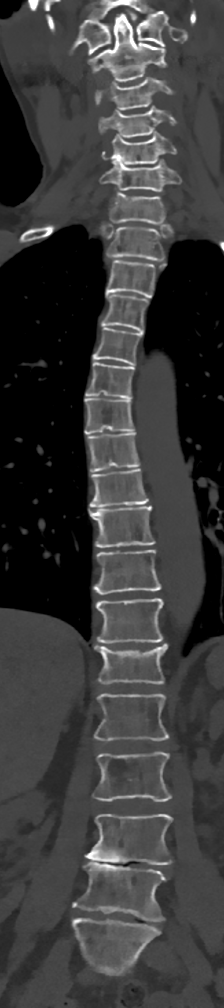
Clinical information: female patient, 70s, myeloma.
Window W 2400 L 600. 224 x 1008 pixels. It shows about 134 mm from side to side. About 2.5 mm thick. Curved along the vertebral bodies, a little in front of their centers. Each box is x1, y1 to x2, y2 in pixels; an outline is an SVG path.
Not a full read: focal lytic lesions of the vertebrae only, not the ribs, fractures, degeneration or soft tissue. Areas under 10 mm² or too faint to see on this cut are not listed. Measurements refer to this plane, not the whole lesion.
Spine CT, coronal reformat, monoenergetic 40 keV image; low-dose, no contrast.
Levels shown: C1 to L5.
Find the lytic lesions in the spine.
[{"label": "focal osteolytic lesion", "size": "9 x 6 mm", "location": "x1=119 y1=54 x2=133 y2=64"},
{"label": "focal osteolytic lesion", "size": "5 x 3 mm", "location": "x1=141 y1=84 x2=148 y2=89"},
{"label": "focal osteolytic lesion", "size": "9 x 6 mm", "location": "x1=122 y1=173 x2=131 y2=186"},
{"label": "focal osteolytic lesion", "size": "6 x 4 mm", "location": "x1=116 y1=245 x2=125 y2=251"},
{"label": "focal osteolytic lesion", "size": "8 x 4 mm", "location": "x1=153 y1=244 x2=160 y2=256"},
{"label": "focal osteolytic lesion", "size": "9 x 4 mm", "location": "x1=126 y1=266 x2=133 y2=279"},
{"label": "focal osteolytic lesion", "size": "10 x 5 mm", "location": "x1=141 y1=275 x2=151 y2=290"},
{"label": "focal osteolytic lesion", "size": "7 x 3 mm", "location": "x1=121 y1=301 x2=125 y2=312"},
{"label": "focal osteolytic lesion", "size": "8 x 3 mm", "location": "x1=135 y1=313 x2=140 y2=325"},
{"label": "focal osteolytic lesion", "size": "8 x 5 mm", "location": "x1=100 y1=347 x2=112 y2=355"},
{"label": "focal osteolytic lesion", "size": "11 x 8 mm", "location": "x1=101 y1=407 x2=114 y2=423"},
{"label": "focal osteolytic lesion", "size": "12 x 6 mm", "location": "x1=104 y1=442 x2=114 y2=461"},
{"label": "focal osteolytic lesion", "size": "11 x 5 mm", "location": "x1=133 y1=524 x2=141 y2=540"},
{"label": "focal osteolytic lesion", "size": "7 x 5 mm", "location": "x1=105 y1=562 x2=112 y2=572"},
{"label": "focal osteolytic lesion", "size": "6 x 4 mm", "location": "x1=144 y1=554 x2=151 y2=564"},
{"label": "focal osteolytic lesion", "size": "7 x 5 mm", "location": "x1=141 y1=608 x2=152 y2=616"},
{"label": "focal osteolytic lesion", "size": "4 x 3 mm", "location": "x1=98 y1=731 x2=104 y2=736"},
{"label": "focal osteolytic lesion", "size": "17 x 8 mm", "location": "x1=146 y1=703 x2=158 y2=731"},
{"label": "focal osteolytic lesion", "size": "20 x 17 mm", "location": "in 2 parts (size of the first), x1=108 y1=759 x2=137 y2=787 and x1=138 y1=771 x2=142 y2=779"},
{"label": "focal osteolytic lesion", "size": "4 x 3 mm", "location": "x1=115 y1=820 x2=119 y2=826"},
{"label": "focal osteolytic lesion", "size": "6 x 3 mm", "location": "x1=119 y1=839 x2=123 y2=847"},
{"label": "focal osteolytic lesion", "size": "6 x 4 mm", "location": "x1=97 y1=880 x2=104 y2=888"}]